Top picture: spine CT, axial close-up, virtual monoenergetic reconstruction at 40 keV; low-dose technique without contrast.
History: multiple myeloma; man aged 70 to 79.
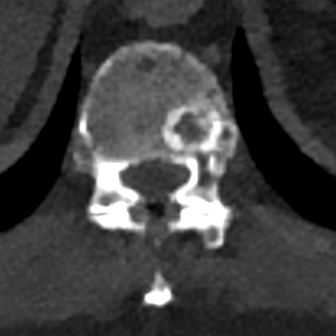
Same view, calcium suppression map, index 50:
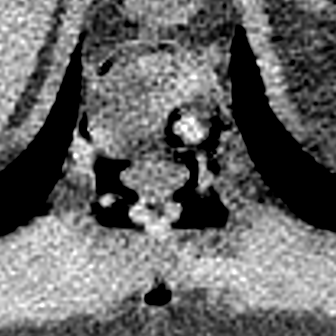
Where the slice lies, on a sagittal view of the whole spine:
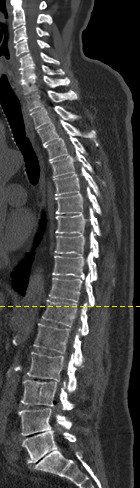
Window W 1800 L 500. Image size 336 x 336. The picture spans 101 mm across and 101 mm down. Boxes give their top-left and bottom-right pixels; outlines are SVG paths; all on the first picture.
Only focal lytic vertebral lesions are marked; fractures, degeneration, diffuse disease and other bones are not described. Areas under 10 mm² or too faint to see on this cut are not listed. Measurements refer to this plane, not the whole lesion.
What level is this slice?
Levels in the slice: T11 and T12.
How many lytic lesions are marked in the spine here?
Two focal lytic lesions.
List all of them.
- Focal lytic lesion, 0.7 x 0.5 cm, at x1=135 y1=56 x2=157 y2=72.
- Focal lytic lesion, 0.9 x 0.3 cm, at x1=197 y1=154 x2=209 y2=184.